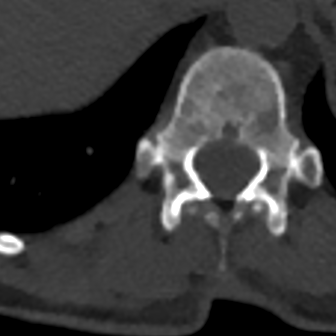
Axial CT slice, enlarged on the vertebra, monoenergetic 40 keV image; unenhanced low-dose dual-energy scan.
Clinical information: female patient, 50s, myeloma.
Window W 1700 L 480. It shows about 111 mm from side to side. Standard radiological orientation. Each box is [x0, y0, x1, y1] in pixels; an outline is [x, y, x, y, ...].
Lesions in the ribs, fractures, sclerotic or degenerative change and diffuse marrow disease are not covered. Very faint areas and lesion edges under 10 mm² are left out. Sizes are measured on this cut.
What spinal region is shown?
Thoracic spine.
The vertebra's cross-section is at [157, 46, 298, 235].
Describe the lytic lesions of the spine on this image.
1.0 x 0.5 cm lytic lesion, at [169, 162, 188, 187].
0.9 x 0.6 cm lytic lesion, at [258, 107, 277, 131].
0.9 x 0.5 cm lytic lesion, at [264, 168, 283, 192].